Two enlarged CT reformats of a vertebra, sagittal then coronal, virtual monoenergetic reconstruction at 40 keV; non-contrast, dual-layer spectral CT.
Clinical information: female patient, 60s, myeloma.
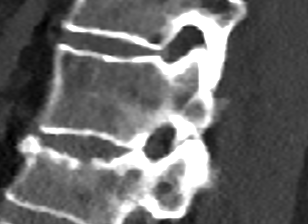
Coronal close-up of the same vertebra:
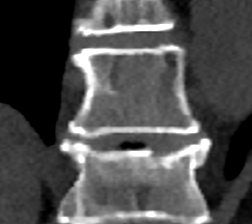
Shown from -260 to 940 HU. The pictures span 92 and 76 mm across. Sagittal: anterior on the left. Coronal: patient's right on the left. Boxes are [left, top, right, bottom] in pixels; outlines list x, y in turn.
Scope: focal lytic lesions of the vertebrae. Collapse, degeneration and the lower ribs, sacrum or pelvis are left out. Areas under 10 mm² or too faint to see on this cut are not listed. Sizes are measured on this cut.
The pictures show the thoracic spine.
Centered on T11. Also in view: T10 and T12.
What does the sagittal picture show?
Osteolytic lesion, 12 x 9 mm, at [62, 54, 93, 93].
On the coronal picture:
Osteolytic lesion, 7 x 2 mm, at [110, 62, 120, 86]. Osteolytic lesion, 12 x 4 mm, at [159, 53, 175, 92].
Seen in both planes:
Sagittal [62, 54, 93, 93] matches coronal [159, 53, 175, 92]; AP 9 mm, transverse 5 mm, craniocaudal 12 mm.